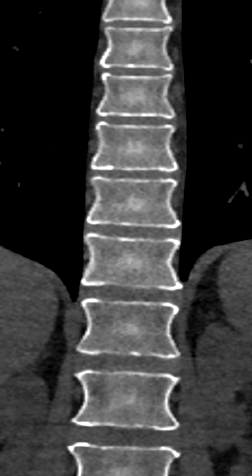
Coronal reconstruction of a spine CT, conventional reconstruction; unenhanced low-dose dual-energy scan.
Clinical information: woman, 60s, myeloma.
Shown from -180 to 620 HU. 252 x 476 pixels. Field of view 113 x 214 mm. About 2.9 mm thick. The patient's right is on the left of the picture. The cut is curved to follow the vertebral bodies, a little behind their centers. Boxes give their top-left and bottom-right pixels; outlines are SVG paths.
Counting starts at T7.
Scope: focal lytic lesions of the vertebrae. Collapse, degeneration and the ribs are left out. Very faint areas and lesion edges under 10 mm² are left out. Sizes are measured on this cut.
Levels shown: T7 to L3.
Lesions:
[{"label": "focal lytic lesion", "size": "8 mm", "location": "x1=154 y1=309 x2=164 y2=326"}]